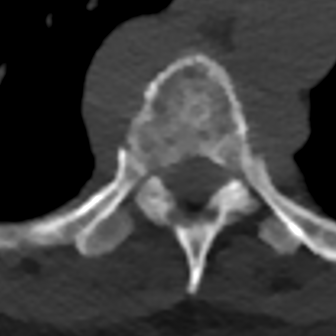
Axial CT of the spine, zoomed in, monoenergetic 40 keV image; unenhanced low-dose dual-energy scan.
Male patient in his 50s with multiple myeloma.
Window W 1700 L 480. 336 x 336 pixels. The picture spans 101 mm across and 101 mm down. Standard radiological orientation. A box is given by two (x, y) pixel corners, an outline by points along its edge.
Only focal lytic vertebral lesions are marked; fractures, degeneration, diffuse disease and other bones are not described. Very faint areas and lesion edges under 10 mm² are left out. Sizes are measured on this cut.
The slice lies in the thoracic spine.
Lesions:
12 mm osteolytic lesion, outline (188, 66) (203, 72) (205, 76) (178, 78) (175, 87) (168, 87) (168, 79).
Total: one osteolytic lesion.